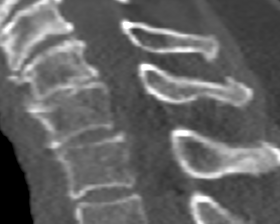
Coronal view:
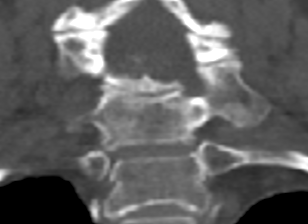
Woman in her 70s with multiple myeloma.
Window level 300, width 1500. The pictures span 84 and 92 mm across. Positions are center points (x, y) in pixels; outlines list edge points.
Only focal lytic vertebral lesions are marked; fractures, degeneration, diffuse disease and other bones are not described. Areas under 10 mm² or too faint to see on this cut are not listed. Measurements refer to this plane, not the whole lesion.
Spine CT, one level in sagittal and coronal reformats, conventional reconstruction; low-dose, no contrast.
The pictures show the cervical and thoracic spine.
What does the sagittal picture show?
| Finding | Size | Location |
|---|---|---|
| focal osteolytic lesion | 6 x 4 mm | center (92, 98) |
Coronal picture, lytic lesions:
| Label | Size on this cut | Position |
|---|---|---|
| focal osteolytic lesion | 5 x 3 mm | center (127, 171) |